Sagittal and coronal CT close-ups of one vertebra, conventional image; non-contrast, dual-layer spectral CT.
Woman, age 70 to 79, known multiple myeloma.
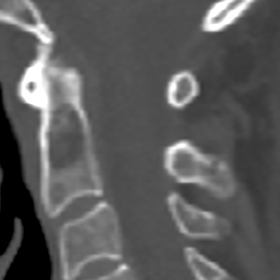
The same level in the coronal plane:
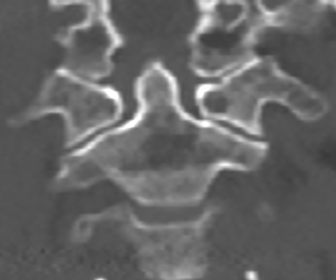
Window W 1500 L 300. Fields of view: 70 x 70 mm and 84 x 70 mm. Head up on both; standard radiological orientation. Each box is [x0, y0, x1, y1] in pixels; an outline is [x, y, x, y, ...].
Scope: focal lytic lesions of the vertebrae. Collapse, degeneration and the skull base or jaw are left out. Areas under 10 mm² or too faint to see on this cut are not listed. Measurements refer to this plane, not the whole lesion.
The pictures show the cervical spine.
Centered on C2. Also in view: C1, C3 and C4.
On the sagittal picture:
| Label | Size on this cut | Position |
|---|---|---|
| lytic lesion | 12 by 8 mm | [49, 126, 82, 167] |
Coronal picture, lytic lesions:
| Finding | Size | Location |
|---|---|---|
| lytic lesion | 25 by 10 mm | outline [189, 126, 192, 126, 191, 132, 198, 145, 219, 151, 216, 158, 209, 162, 187, 162, 181, 167, 167, 166, 155, 170, 127, 170, 122, 167, 125, 163, 145, 161, 142, 145, 158, 129, 169, 134, 183, 134] |
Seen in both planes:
Sagittal [49, 126, 82, 167] matches coronal [122, 126, 219, 170]; AP 8 mm, transverse 24 mm, craniocaudal 11 mm.